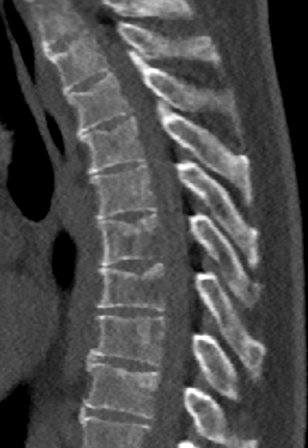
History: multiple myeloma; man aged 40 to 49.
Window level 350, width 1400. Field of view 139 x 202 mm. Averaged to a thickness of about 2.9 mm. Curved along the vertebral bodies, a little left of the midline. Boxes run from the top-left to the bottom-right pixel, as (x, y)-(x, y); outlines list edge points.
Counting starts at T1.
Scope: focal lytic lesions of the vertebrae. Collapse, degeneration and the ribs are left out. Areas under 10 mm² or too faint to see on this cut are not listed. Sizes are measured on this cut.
Sagittal CT reformat of the spine, standard (polyenergetic) image; non-contrast, dual-layer spectral CT.
Levels shown: T1 to T10.
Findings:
Focal lytic lesion, 6 mm, at (107, 228)-(113, 240). Focal lytic lesion, 17 mm, in 2 parts (size of the first), outline (157, 225) (164, 226) (158, 236) (160, 240) (160, 256) (143, 257) (141, 253) (150, 242) (150, 236) (154, 234) and (124, 237)-(133, 253). Focal lytic lesion, 18 mm, at (131, 277)-(166, 302). 6 mm focal lytic lesion, at (106, 320)-(116, 331). 9 mm focal lytic lesion, at (150, 321)-(162, 340). Partly shown focal lytic lesion, at (142, 432)-(152, 447).
Summary: six focal lytic lesions.